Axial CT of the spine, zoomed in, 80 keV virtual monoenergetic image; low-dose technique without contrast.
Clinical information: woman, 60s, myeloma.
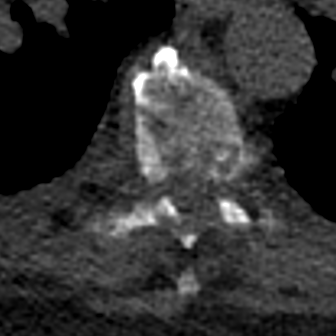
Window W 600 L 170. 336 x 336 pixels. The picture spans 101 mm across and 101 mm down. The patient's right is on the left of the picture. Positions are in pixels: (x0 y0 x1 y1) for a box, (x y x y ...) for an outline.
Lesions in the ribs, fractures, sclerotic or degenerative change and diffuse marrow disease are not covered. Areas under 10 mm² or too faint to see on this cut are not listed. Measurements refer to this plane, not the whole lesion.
Region: thoracic spine.
The slice cuts parts of T7 and T8.
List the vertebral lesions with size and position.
8 by 6 mm lytic lesion, at (148 118 167 140). 7 by 4 mm lytic lesion, at (161 154 183 166). 8 by 6 mm lytic lesion, at (171 87 193 110). Lytic lesion, 13 by 9 mm, outline (215 141 233 144 238 148 235 162 228 172 220 171 220 165 230 154 223 146 213 152 214 162 209 168 202 169 197 147 200 144 211 147).
In all, four lytic lesions on this image. The largest measures 13 by 9 mm.